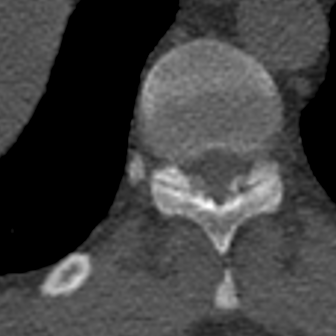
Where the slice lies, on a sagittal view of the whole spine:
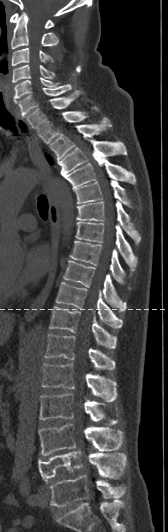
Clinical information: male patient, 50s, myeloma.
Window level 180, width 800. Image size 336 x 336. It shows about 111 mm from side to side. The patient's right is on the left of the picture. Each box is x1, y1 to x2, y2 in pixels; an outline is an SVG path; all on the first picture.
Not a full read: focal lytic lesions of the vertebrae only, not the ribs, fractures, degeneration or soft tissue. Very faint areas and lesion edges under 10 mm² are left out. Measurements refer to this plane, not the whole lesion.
First image: axial CT slice, enlarged on the vertebra, 120 keV virtual monoenergetic image; non-contrast, dual-layer spectral CT.
The slice cuts parts of T9, T10 and T11.
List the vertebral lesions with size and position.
No focal lytic lesion is marked on this image.